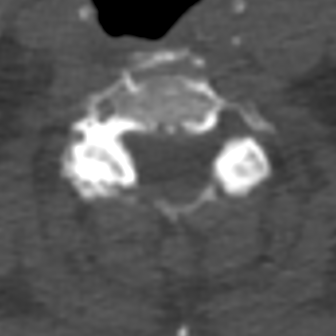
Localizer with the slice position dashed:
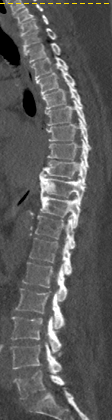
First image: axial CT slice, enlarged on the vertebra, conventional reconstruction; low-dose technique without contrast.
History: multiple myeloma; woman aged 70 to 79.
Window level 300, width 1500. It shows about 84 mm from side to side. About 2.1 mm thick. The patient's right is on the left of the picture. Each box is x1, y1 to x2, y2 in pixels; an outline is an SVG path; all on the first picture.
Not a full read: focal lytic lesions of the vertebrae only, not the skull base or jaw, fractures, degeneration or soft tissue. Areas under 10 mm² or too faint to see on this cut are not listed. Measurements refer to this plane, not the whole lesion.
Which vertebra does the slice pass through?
The slice cuts parts of C3, C4 and C5.
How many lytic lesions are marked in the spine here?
No focal lytic lesion is marked on this image.